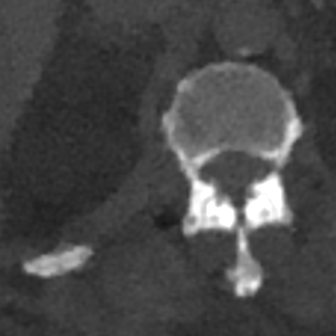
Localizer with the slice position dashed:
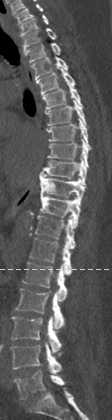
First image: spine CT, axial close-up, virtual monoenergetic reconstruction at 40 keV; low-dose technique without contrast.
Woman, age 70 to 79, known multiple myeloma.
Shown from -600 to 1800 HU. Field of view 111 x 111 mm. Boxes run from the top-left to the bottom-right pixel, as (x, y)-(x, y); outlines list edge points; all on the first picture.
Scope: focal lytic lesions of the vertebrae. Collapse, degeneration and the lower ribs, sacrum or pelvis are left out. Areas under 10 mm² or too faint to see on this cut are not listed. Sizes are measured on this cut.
The slice cuts parts of T12 and L1.
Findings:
No focal lytic lesion is marked on this image.